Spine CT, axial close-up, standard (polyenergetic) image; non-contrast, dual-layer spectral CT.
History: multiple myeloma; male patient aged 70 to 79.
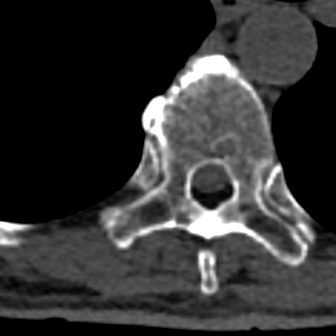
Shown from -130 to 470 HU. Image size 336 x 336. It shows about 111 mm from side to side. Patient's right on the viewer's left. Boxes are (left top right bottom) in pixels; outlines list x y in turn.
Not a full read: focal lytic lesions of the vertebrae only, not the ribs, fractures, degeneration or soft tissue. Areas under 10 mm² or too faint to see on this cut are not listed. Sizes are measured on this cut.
Thoracic spine.
Vertebra: (107 56 306 265).
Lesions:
No focal lytic lesion is marked on this image.